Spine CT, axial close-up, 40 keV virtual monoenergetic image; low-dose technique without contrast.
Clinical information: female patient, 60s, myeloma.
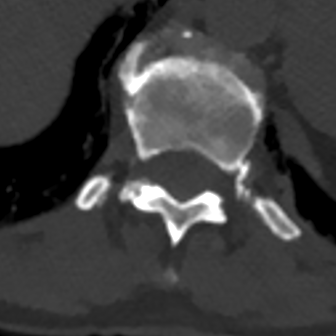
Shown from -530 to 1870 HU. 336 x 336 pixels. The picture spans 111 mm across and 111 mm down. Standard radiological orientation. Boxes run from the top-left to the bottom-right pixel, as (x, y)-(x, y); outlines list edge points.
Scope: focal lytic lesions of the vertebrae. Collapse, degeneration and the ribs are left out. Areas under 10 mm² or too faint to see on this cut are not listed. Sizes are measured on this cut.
Thoracic spine.
Recorded lesions:
No lytic lesion is recorded on this cut.